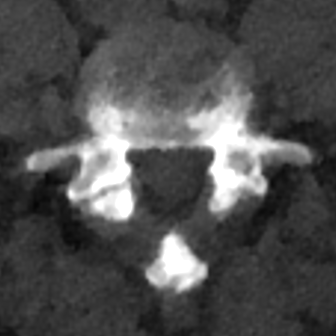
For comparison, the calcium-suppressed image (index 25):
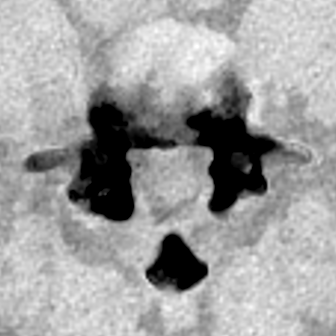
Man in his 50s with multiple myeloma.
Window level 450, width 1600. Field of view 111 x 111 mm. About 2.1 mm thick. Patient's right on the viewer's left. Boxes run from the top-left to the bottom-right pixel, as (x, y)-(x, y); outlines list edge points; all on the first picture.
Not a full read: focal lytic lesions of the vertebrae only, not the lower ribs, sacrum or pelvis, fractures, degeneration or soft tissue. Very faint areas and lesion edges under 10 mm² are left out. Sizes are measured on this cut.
First image: axial CT of the spine, zoomed in, 40 keV virtual monoenergetic image; low-dose technique without contrast.
The slice lies in the lumbar spine.
The slice cuts parts of L4 and L5.
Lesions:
No lytic lesion was outlined on this cut.